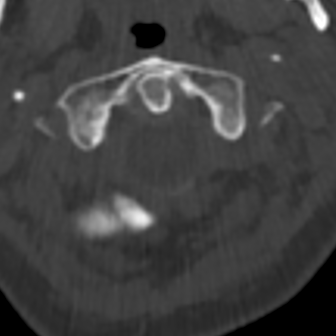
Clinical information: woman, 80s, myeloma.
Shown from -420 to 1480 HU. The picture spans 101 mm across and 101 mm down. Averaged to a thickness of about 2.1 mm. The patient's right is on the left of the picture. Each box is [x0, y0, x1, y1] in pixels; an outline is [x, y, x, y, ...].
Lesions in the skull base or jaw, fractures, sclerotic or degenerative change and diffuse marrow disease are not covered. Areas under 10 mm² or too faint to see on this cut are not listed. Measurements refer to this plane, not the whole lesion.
Axial CT slice, enlarged on the vertebra, standard (polyenergetic) image; low-dose technique without contrast.
Levels in the slice: C1 and C2.
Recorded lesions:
No focal lytic lesion is marked on this image.